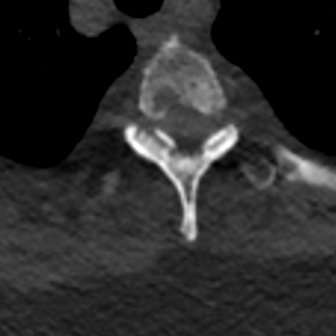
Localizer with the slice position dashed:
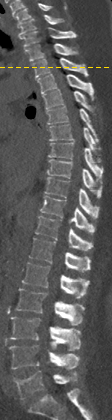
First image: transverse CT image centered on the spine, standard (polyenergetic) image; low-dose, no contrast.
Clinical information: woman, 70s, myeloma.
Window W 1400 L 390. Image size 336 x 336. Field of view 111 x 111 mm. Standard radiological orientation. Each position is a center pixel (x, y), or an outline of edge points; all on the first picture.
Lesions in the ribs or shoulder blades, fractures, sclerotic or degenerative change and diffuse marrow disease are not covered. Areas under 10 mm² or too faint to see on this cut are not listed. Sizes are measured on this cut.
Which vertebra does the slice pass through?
Levels in the slice: T2 and T3.
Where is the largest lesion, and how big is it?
- Lytic lesion, 9 by 8 mm, at center (167, 97).